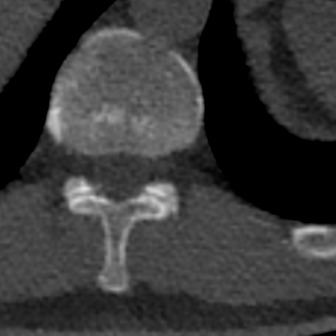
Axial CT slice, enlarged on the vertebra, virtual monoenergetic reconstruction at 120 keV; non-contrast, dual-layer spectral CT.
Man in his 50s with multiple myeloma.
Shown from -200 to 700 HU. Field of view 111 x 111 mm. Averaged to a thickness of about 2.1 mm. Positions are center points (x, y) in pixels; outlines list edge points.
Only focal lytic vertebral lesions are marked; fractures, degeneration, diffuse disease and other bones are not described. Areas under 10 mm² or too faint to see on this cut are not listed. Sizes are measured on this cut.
Thoracic spine.
The slice cuts parts of T11 and T12.
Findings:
No lytic lesion was outlined on this cut.